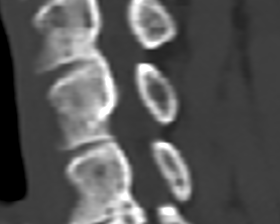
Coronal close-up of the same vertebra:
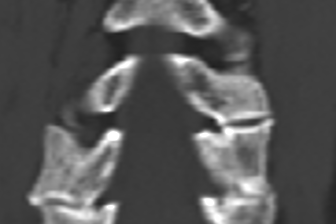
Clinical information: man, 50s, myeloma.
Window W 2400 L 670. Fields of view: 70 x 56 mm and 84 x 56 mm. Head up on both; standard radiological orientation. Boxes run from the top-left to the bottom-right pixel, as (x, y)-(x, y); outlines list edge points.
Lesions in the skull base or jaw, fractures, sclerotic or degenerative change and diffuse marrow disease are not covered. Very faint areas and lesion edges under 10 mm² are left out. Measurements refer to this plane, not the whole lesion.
Two enlarged CT reformats of a vertebra, sagittal then coronal, 40 keV virtual monoenergetic image; low-dose technique without contrast.
The pictures show the cervical spine.
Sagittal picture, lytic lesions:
- Focal lytic lesion, 6 by 4 mm, at (150, 83)-(164, 104).
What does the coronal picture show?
Focal lytic lesion, 6 by 4 mm, at (192, 73)-(207, 95).
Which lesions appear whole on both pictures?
Sagittal (150, 83)-(164, 104) matches coronal (192, 73)-(207, 95); AP 4 mm, transverse 4 mm, craniocaudal 6 mm.